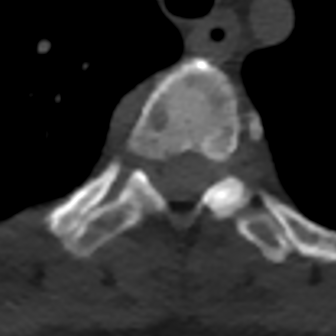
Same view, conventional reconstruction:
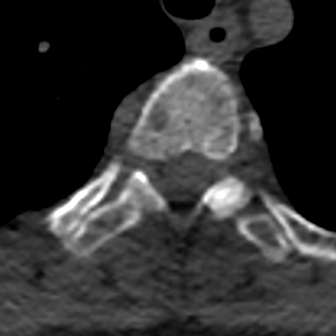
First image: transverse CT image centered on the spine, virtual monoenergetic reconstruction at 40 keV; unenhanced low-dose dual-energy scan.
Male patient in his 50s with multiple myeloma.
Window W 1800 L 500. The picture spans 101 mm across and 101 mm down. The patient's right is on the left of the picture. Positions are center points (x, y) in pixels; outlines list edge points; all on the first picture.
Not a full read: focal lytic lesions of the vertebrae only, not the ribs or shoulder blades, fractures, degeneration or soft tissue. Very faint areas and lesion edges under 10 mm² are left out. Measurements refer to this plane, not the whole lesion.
Region: thoracic spine.
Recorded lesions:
| Label | Size on this cut | Position |
|---|---|---|
| focal lytic lesion | 8 x 5 mm | center (159, 118) |